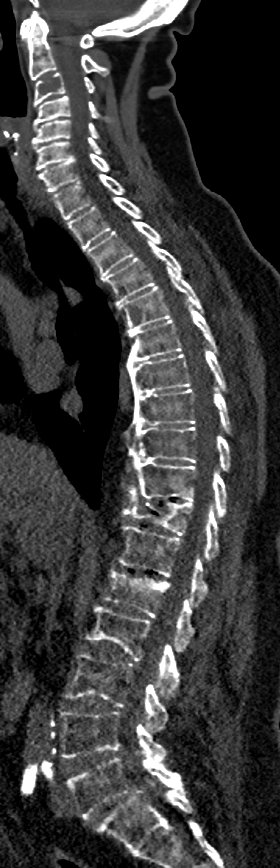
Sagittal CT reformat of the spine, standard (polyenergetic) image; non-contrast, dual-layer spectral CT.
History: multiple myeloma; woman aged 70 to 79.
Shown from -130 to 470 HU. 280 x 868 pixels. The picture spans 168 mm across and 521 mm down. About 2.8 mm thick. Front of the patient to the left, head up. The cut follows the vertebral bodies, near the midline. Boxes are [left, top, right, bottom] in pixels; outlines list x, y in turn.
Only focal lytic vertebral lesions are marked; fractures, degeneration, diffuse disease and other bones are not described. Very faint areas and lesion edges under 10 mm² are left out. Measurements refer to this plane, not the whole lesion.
The image shows C1 to L5.
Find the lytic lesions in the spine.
[{"label": "osteolytic lesion", "size": "0.4 x 0.3 cm", "location": "[41, 50, 46, 55]"},
{"label": "osteolytic lesion", "size": "1.5 x 0.9 cm", "location": "[39, 78, 60, 94]"},
{"label": "osteolytic lesion", "size": "0.8 x 0.4 cm", "location": "[117, 284, 125, 294]"},
{"label": "osteolytic lesion", "size": "1.4 x 1.0 cm", "location": "[129, 306, 150, 324]"},
{"label": "osteolytic lesion", "size": "1.4 x 0.6 cm", "location": "in 2 parts (size of the first), [141, 404, 158, 420] and [150, 397, 161, 405]"},
{"label": "osteolytic lesion", "size": "1.4 x 0.6 cm", "location": "[144, 466, 164, 477]"},
{"label": "osteolytic lesion", "size": "0.9 x 0.6 cm", "location": "[137, 503, 150, 513]"},
{"label": "osteolytic lesion", "size": "1.1 x 0.4 cm", "location": "[151, 503, 167, 511]"},
{"label": "osteolytic lesion", "size": "1.6 x 0.7 cm", "location": "[105, 764, 119, 789]"}]